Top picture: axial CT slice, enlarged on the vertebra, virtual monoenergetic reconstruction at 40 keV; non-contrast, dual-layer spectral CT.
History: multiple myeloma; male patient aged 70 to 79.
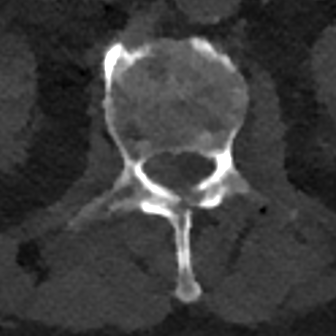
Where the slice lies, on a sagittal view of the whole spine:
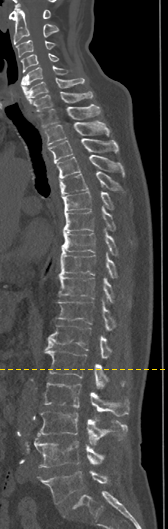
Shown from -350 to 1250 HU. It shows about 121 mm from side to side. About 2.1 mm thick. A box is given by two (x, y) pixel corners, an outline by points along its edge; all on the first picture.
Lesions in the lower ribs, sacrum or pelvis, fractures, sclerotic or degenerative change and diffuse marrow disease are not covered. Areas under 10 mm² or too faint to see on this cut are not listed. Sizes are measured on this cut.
This is L1.
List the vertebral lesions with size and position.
Osteolytic lesion, 8 x 6 mm, at (122, 123)-(144, 140). 7 x 6 mm osteolytic lesion, at (149, 60)-(164, 78). 5 x 4 mm osteolytic lesion, at (208, 119)-(221, 129).
Summary: three osteolytic lesions. The largest measures 8 x 6 mm.